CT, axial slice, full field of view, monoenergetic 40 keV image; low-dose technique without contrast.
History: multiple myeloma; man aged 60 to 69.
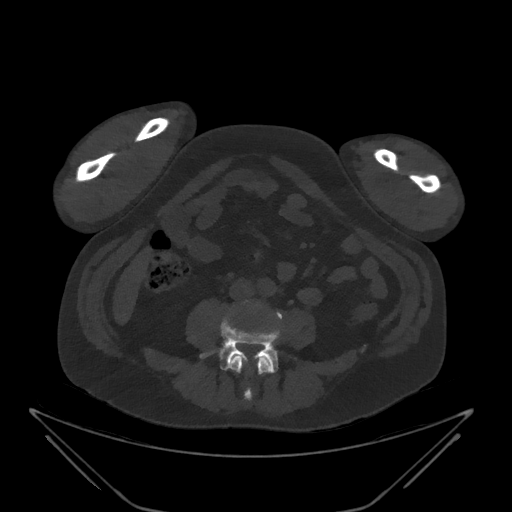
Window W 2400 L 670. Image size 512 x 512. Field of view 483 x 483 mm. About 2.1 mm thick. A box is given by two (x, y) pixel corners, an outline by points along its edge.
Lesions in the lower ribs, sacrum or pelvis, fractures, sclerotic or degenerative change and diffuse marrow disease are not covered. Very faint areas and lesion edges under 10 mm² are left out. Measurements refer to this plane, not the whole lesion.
Region: lumbar spine.
The slice cuts parts of L3 and L4.
Recorded lesions:
No lytic lesion is recorded on this cut.